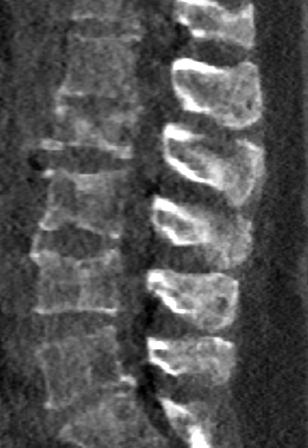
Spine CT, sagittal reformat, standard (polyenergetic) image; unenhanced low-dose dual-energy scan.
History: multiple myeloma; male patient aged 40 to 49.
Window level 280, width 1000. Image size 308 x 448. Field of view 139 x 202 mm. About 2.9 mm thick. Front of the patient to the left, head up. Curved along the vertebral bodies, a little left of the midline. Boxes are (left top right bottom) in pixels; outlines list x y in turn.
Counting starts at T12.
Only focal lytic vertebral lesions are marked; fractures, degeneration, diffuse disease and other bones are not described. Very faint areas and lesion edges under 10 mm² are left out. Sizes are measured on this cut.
Levels shown: T12 to L5.
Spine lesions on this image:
16 mm lytic lesion, outline (67 191 73 191 76 197 91 195 85 201 87 206 73 214 72 210 62 204 65 201 62 198 56 197 57 193 65 193).
12 mm lytic lesion, at (56 286 79 300).
8 mm lytic lesion, at (45 348 59 364).
16 mm lytic lesion, at (91 348 116 381).